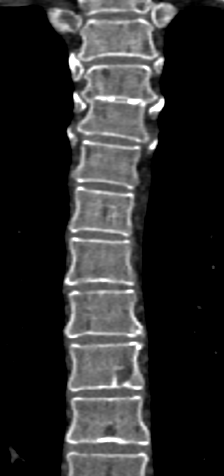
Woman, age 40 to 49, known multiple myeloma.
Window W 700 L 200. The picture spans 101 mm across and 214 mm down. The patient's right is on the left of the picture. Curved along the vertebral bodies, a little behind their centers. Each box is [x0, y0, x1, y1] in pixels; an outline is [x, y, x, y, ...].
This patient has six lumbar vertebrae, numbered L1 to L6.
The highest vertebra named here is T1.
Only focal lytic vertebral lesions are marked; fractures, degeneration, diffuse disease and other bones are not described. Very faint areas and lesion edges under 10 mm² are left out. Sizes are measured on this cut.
Coronal reconstruction of a spine CT, conventional reconstruction; low-dose technique without contrast.
Levels shown: T1 to T11.
Levels:
T1: [78, 0, 151, 14]; T2: [78, 18, 157, 61]; T3: [84, 64, 155, 105]; T4: [78, 98, 147, 141]; T5: [73, 140, 140, 188]; T6: [69, 187, 133, 235]; T7: [65, 238, 135, 283]; T8: [65, 290, 142, 337]; T9: [67, 342, 142, 390]; T10: [65, 395, 148, 443]; T11: [67, 452, 146, 475]
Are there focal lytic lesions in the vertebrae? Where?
6 mm focal osteolytic lesion, at [143, 39, 149, 51]. 5 mm focal osteolytic lesion, at [86, 148, 92, 159]. 5 mm focal osteolytic lesion, at [102, 207, 108, 216]. Focal osteolytic lesion, 17 mm, at [117, 351, 133, 386]. Focal osteolytic lesion, 7 mm, at [104, 423, 116, 434].
In all, five focal osteolytic lesions on this image. Largest: 17 mm.